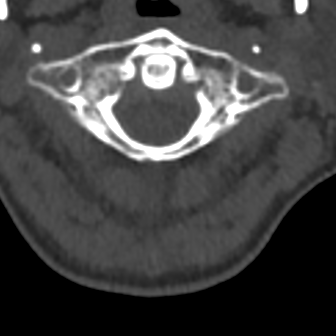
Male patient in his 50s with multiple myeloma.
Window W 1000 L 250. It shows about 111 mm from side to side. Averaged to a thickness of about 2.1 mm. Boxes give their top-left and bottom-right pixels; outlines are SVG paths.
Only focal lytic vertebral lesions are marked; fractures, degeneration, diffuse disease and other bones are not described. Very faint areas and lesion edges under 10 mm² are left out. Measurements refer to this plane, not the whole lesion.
Spine CT, axial close-up, conventional image; unenhanced low-dose dual-energy scan.
Levels in the slice: C1 and C2.
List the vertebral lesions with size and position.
No lytic lesion was outlined on this cut.